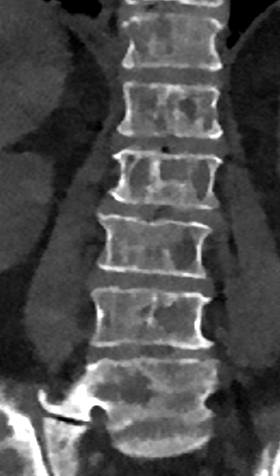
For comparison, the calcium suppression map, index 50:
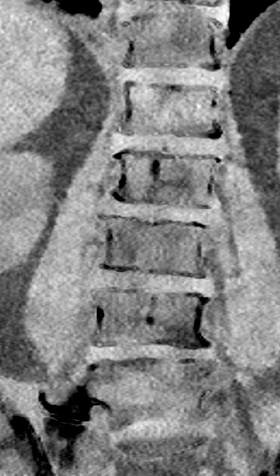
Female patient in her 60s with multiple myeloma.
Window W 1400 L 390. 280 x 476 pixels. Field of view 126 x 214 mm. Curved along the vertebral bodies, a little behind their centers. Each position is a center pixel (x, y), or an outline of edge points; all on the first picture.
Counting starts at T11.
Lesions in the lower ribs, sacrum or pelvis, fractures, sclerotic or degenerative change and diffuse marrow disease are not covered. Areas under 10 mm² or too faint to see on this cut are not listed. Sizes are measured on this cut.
First image: coronal CT reformat of the spine, virtual monoenergetic reconstruction at 40 keV; unenhanced low-dose dual-energy scan.
The image shows T11 to L5.
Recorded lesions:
21 x 15 mm lytic lesion, outline (159, 13) (163, 13) (163, 18) (169, 20) (170, 22) (169, 23) (170, 32) (165, 33) (164, 34) (167, 36) (164, 36) (163, 37) (159, 37) (155, 33) (148, 32) (146, 34) (146, 36) (148, 39) (144, 43) (144, 45) (147, 49) (146, 52) (142, 55) (140, 54) (136, 49) (136, 45) (134, 43) (134, 38) (130, 36) (128, 33) (128, 28) (131, 23) (134, 23) (136, 24) (139, 28) (142, 28) (142, 31) (143, 32) (148, 32) (149, 31) (149, 27) (147, 25) (143, 26) (144, 25) (152, 25) (156, 18) (160, 15). 23 x 10 mm lytic lesion, in 3 parts (size of the first), outline (139, 87) (142, 87) (148, 93) (155, 95) (153, 103) (155, 108) (149, 108) (146, 112) (152, 117) (157, 117) (161, 112) (165, 127) (156, 127) (151, 119) (143, 116) (139, 111) (138, 100) (132, 98) (130, 92) (132, 89), outline (171, 94) (176, 96) (172, 103) (174, 105) (177, 105) (178, 101) (184, 99) (188, 95) (194, 95) (193, 100) (196, 117) (193, 121) (190, 121) (179, 107) (160, 107) (161, 105) (166, 104) and center (206, 120). 25 x 17 mm lytic lesion, in 3 parts (size of the first), outline (170, 159) (185, 160) (189, 169) (194, 169) (201, 160) (207, 163) (209, 182) (202, 199) (197, 197) (197, 190) (193, 187) (189, 172) (185, 174) (184, 178) (162, 179) (160, 177) (160, 164) (163, 160), center (139, 177) and center (129, 159). Lytic lesion, 10 x 4 mm, at center (116, 253). Lytic lesion, 21 x 13 mm, in 2 parts (size of the first), center (183, 248) and center (154, 253). Lytic lesion, 6 x 2 mm, at center (106, 319). 21 x 17 mm lytic lesion, in 2 parts (size of the first), center (175, 318) and center (145, 310). Lytic lesion, 25 x 16 mm, at center (126, 387). Lytic lesion, 6 x 3 mm, at center (182, 398).
In all, nine lytic lesions on this image.